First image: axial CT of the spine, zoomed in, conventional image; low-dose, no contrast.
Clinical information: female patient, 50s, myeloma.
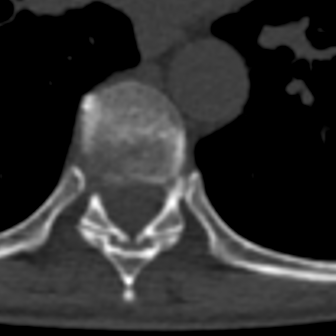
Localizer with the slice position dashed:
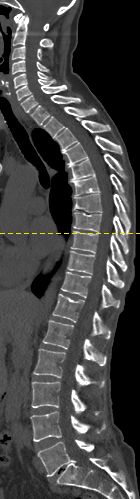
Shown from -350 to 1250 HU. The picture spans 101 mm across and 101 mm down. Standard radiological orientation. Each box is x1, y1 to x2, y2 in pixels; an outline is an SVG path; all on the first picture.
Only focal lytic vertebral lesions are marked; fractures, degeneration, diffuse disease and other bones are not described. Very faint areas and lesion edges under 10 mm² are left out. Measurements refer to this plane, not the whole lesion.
The slice cuts parts of T8 and T9.
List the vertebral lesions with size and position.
No lytic lesion was outlined on this cut.